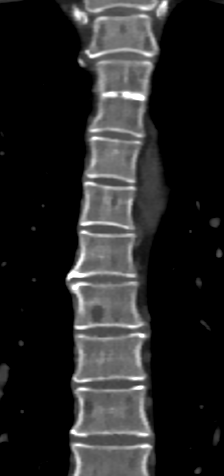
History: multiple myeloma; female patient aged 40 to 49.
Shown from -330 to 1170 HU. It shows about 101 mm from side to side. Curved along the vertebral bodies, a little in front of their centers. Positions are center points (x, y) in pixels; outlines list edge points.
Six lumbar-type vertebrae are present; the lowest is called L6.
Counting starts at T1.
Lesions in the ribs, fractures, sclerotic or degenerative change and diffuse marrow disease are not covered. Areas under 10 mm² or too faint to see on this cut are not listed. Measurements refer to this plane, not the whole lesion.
Coronal CT reformat of the spine, 40 keV virtual monoenergetic image; unenhanced low-dose dual-energy scan.
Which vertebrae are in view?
Levels shown: T1 to T11.
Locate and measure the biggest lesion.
Focal lytic lesion, 10 by 4 mm, at center (101, 35).
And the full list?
Focal lytic lesion, 10 by 4 mm, at center (101, 35).
Focal lytic lesion, 6 by 3 mm, at center (147, 43).
Focal lytic lesion, 7 by 3 mm, at center (132, 75).
Focal lytic lesion, 8 by 6 mm, at center (98, 314).
Focal lytic lesion, 8 by 5 mm, at center (88, 406).